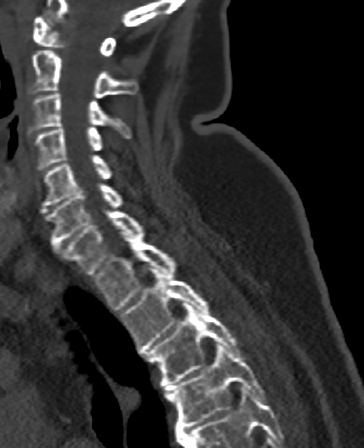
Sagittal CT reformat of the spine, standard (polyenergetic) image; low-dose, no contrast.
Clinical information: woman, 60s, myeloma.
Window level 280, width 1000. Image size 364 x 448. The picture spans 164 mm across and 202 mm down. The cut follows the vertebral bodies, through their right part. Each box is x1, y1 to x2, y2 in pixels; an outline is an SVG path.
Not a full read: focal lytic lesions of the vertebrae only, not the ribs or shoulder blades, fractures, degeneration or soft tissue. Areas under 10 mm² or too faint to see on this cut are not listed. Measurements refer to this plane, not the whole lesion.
Vertebrae in view: C1 to T5.
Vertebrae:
C1: x1=34 y1=16 x2=115 y2=55; C2: x1=32 y1=50 x2=136 y2=97; C3: x1=32 y1=92 x2=129 y2=137; C4: x1=36 y1=126 x2=102 y2=168; C5: x1=42 y1=155 x2=110 y2=212; C6: x1=46 y1=184 x2=121 y2=249; C7: x1=57 y1=211 x2=144 y2=274; T1: x1=95 y1=238 x2=174 y2=308; T2: x1=120 y1=266 x2=207 y2=353; T3: x1=145 y1=305 x2=237 y2=389; T4: x1=166 y1=346 x2=262 y2=432; T5: x1=177 y1=390 x2=283 y2=447
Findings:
[{"label": "osteolytic lesion", "size": "8 x 3 mm", "location": "x1=38 y1=54 x2=45 y2=71"},
{"label": "osteolytic lesion", "size": "8 x 6 mm", "location": "x1=40 y1=99 x2=54 y2=113"},
{"label": "osteolytic lesion", "size": "10 x 5 mm", "location": "x1=63 y1=211 x2=75 y2=231"},
{"label": "osteolytic lesion", "size": "10 x 9 mm", "location": "x1=166 y1=354 x2=185 y2=376", "density": "about 90 HU inside"},
{"label": "osteolytic lesion", "size": "partly shown", "location": "x1=225 y1=430 x2=245 y2=447", "density": "about 90 HU inside"}]